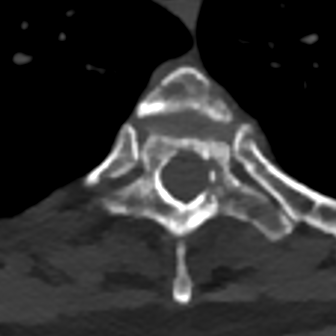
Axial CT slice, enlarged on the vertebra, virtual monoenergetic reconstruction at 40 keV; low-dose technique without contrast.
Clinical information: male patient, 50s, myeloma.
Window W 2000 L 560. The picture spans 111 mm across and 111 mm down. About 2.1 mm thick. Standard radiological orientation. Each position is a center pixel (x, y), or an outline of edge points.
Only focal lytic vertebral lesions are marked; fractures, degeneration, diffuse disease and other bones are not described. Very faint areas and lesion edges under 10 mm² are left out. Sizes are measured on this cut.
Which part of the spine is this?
Thoracic spine.
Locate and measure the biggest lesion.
8 mm focal lytic lesion, at center (174, 89).